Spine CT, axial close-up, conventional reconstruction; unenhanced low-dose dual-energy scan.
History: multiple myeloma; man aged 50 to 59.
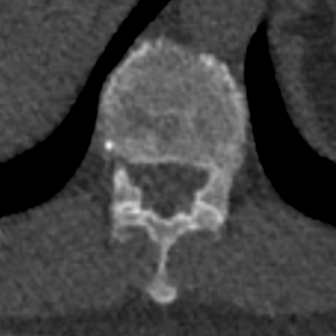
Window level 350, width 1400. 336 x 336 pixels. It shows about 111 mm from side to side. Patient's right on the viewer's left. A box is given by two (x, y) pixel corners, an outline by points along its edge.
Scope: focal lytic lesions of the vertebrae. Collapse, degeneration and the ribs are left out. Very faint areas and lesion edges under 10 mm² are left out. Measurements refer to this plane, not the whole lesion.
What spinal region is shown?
Region: thoracic spine.
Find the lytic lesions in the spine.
No focal lytic lesion is marked on this image.